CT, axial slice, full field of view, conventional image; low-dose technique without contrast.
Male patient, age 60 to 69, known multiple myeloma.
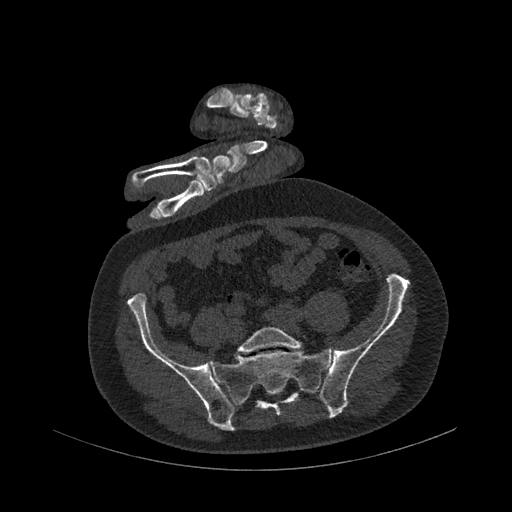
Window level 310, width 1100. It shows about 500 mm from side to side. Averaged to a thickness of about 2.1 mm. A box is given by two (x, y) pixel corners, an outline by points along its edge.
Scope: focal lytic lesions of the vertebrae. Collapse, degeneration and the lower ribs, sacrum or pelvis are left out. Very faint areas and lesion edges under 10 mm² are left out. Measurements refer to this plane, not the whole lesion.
Region: lumbar spine.
This is L5.
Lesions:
No focal lytic lesion is marked on this image.